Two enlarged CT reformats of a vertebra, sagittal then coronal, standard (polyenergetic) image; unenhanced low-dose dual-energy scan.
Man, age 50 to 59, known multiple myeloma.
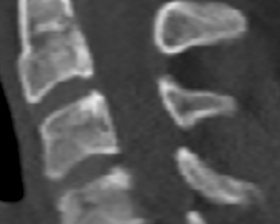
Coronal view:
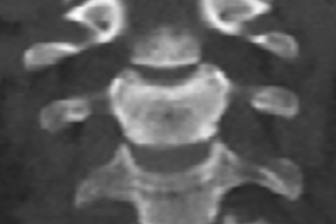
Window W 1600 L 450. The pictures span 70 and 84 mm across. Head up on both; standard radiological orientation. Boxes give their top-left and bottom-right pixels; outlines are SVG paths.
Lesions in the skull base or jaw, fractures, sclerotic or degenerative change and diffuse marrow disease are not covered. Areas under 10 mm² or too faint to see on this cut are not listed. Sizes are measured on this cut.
The pictures show the cervical spine.
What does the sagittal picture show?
No lytic lesion is recorded on this cut.
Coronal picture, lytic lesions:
No lytic lesion was outlined on this cut.